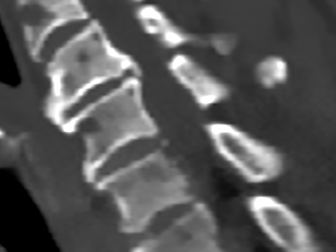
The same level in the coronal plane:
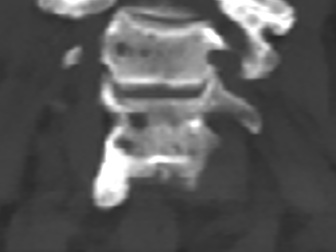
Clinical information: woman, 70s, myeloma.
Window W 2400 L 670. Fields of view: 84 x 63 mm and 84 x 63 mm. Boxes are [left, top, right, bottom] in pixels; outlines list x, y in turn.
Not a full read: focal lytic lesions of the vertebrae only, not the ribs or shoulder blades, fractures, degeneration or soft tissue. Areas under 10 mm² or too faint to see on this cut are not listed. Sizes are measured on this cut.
Spine CT, one level in sagittal and coronal reformats, 40 keV virtual monoenergetic image; unenhanced low-dose dual-energy scan.
Cervical and thoracic spine.
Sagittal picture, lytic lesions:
8 x 5 mm lytic lesion, at [21, 2, 50, 25].
6 x 4 mm lytic lesion, at [79, 118, 97, 134].
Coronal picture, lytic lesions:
5 x 4 mm lytic lesion, at [129, 112, 147, 128].
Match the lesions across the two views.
Sagittal [79, 118, 97, 134] matches coronal [129, 112, 147, 128]; AP 5 mm, transverse 5 mm, craniocaudal 4 mm.